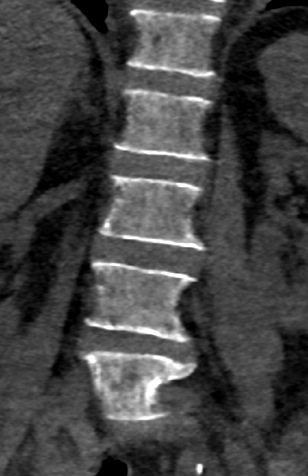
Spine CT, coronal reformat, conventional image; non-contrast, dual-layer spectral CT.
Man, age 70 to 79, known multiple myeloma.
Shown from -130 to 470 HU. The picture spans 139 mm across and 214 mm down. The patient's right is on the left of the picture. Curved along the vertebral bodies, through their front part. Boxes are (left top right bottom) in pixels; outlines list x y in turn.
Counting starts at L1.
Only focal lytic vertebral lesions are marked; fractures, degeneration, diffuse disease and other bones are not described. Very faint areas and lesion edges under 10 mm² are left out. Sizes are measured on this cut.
The image shows L1 to L5.
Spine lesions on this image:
[{"label": "osteolytic lesion", "size": "5 mm", "location": "(153 36 160 44)"}]